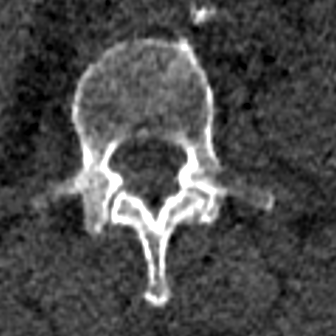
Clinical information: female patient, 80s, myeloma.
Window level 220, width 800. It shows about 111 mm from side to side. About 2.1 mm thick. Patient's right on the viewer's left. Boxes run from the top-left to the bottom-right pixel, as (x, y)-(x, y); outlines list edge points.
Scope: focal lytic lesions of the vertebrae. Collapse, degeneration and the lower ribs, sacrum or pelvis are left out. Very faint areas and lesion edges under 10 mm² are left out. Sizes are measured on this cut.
Transverse CT image centered on the spine, conventional image; non-contrast, dual-layer spectral CT.
Region: lumbar spine.
Levels in the slice: L1 and L2.
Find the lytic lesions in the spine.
No focal lytic lesion is marked on this image.